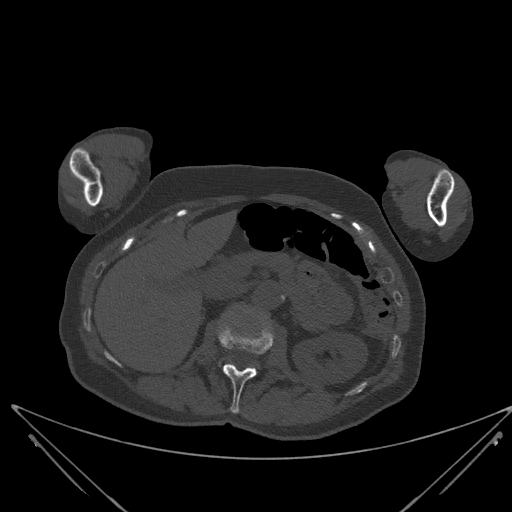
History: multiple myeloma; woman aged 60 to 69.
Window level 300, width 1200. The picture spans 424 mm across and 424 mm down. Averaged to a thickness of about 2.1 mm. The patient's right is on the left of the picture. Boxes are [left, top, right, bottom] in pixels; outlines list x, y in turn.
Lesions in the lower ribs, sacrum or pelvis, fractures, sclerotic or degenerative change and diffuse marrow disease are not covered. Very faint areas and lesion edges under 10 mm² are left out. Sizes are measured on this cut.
Axial CT slice of the trunk, virtual monoenergetic reconstruction at 80 keV; low-dose, no contrast.
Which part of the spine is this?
The slice lies in the lumbar spine.
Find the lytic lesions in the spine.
No focal lytic lesion is marked on this image.